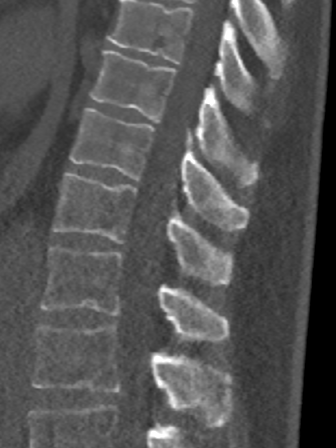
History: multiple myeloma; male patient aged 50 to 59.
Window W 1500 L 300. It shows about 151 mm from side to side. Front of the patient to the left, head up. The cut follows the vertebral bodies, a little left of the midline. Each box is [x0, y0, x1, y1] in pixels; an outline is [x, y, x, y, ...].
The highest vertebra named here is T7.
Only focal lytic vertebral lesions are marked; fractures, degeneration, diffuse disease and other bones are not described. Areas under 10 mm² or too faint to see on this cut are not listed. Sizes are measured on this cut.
Spine CT, sagittal reformat, standard (polyenergetic) image; unenhanced low-dose dual-energy scan.
The image shows T7 to L2.
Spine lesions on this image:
[{"label": "lytic lesion", "size": "0.7 x 0.5 cm", "location": "[152, 36, 164, 47]"},
{"label": "lytic lesion", "size": "0.7 x 0.5 cm", "location": "in 2 parts (size of the first), [99, 215, 114, 228] and [106, 203, 114, 212]"},
{"label": "lytic lesion", "size": "partly shown", "location": "[42, 430, 53, 447]"}]